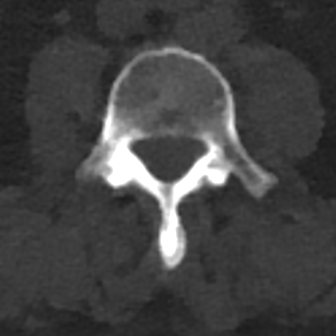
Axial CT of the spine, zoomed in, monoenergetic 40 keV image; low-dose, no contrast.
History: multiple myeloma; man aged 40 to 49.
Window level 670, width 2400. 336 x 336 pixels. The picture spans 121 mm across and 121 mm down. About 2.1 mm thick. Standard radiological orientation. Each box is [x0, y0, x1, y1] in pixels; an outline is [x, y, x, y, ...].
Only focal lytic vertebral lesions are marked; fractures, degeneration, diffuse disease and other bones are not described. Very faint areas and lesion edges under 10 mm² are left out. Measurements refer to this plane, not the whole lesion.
Region: lumbar spine.
The vertebra's cross-section is at [78, 48, 272, 269].
Recorded lesions:
No focal lytic lesion is marked on this image.